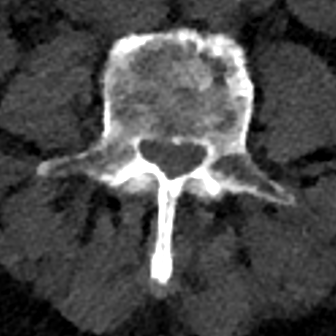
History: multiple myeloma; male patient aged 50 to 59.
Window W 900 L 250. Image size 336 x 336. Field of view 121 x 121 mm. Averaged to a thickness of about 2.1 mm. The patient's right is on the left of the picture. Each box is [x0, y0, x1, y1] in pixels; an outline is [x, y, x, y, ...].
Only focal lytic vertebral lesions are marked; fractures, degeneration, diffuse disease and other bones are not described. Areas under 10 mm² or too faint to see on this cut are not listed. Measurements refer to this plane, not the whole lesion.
Spine CT, axial close-up, 40 keV virtual monoenergetic image; non-contrast, dual-layer spectral CT.
The slice lies in the lumbar spine.
The slice cuts parts of L3 and L4.
L4 lies at [39, 31, 293, 281].
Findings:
| Label | Size on this cut | Position |
|---|---|---|
| focal lytic lesion | 11 x 6 mm | in 2 parts (size of the first), [210, 58, 226, 86] and [213, 111, 234, 130] |